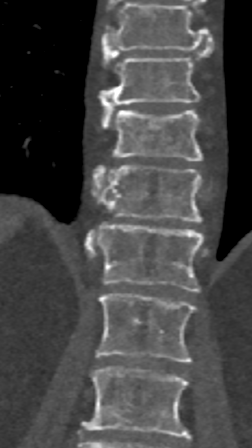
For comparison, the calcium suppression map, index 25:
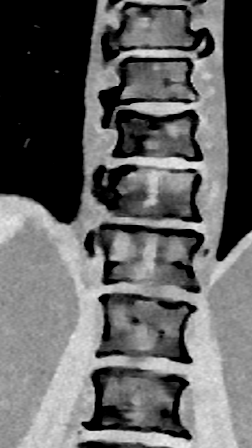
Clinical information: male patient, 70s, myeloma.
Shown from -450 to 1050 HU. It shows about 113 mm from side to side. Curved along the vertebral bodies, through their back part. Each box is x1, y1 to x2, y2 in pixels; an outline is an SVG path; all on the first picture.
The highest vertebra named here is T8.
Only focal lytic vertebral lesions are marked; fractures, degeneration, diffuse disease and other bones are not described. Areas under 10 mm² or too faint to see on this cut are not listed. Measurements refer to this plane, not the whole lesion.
First image: coronal CT reformat of the spine, conventional reconstruction; low-dose technique without contrast.
The image shows T8 to L3.
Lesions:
Lytic lesion, 8 x 5 mm, at x1=167 y1=124 x2=179 y2=141.
In all, one lytic lesion on this image.